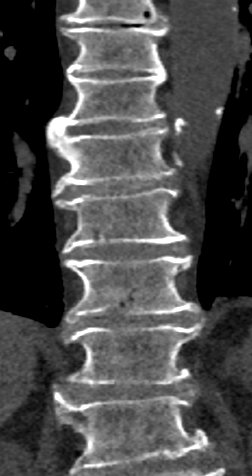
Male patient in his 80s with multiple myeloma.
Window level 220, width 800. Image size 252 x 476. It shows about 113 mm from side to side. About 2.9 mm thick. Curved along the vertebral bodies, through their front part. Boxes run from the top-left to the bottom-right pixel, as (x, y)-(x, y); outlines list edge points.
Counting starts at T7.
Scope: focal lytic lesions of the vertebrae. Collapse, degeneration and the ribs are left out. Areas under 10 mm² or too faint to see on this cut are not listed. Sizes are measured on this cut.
Coronal CT reformat of the spine, conventional image; low-dose technique without contrast.
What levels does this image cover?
The image shows T7 to L3.
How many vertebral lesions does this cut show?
Three lytic lesions.
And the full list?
Lytic lesion, 0.7 x 0.5 cm, at (120, 149)-(130, 163).
Lytic lesion, 0.6 x 0.3 cm, at (92, 228)-(98, 240).
Lytic lesion, 0.8 x 0.4 cm, at (70, 413)-(86, 421).